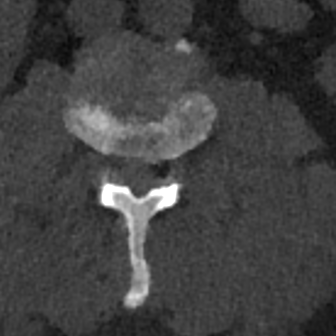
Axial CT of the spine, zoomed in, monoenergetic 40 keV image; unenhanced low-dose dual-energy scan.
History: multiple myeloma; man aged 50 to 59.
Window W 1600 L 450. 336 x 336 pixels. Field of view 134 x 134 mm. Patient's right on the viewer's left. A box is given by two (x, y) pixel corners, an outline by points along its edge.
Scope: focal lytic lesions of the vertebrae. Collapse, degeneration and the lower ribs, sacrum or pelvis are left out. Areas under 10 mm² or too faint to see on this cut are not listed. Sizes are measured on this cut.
The slice lies in the lumbar spine.
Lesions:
No lytic lesion is recorded on this cut.